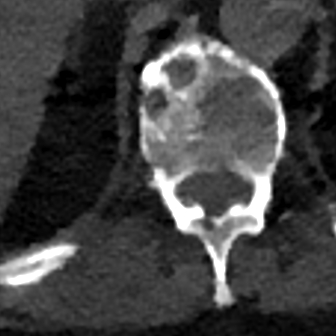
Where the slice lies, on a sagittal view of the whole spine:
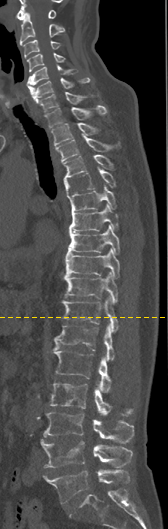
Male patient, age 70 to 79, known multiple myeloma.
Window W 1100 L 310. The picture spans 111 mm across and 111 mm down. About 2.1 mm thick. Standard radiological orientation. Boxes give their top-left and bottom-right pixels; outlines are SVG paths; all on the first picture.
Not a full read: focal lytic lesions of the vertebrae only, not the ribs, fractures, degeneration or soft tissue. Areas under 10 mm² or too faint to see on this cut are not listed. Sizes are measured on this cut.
First image: axial CT of the spine, zoomed in, 40 keV virtual monoenergetic image; unenhanced low-dose dual-energy scan.
This is T11.
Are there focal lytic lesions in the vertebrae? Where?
| Label | Size on this cut | Position |
|---|---|---|
| osteolytic lesion | 0.9 x 0.7 cm | x1=145 y1=89 x2=168 y2=114 |
| osteolytic lesion | 1.1 x 0.8 cm | x1=163 y1=60 x2=195 y2=85 |